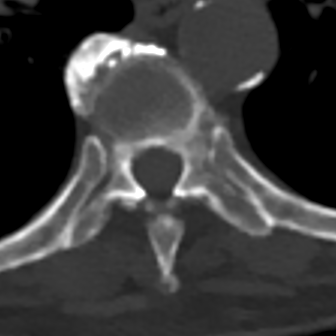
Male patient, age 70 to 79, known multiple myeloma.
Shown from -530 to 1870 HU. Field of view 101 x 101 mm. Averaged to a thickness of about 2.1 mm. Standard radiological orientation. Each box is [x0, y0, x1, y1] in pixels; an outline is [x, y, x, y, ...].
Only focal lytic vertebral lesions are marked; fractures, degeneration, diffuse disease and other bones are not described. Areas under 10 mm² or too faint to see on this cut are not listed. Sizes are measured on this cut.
Spine CT, axial close-up, monoenergetic 40 keV image; low-dose, no contrast.
Region: thoracic spine.
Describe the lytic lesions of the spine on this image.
No lytic lesion is recorded on this cut.